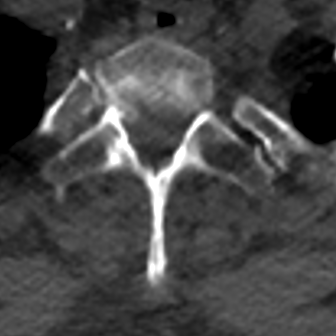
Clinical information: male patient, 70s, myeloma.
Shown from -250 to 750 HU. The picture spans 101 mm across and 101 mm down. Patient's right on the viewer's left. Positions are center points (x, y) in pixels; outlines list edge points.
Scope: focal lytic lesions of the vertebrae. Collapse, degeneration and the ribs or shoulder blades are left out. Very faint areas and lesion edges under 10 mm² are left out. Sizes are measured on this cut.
Spine CT, axial close-up, conventional reconstruction; unenhanced low-dose dual-energy scan.
Region: thoracic spine.
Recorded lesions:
No focal lytic lesion is marked on this image.